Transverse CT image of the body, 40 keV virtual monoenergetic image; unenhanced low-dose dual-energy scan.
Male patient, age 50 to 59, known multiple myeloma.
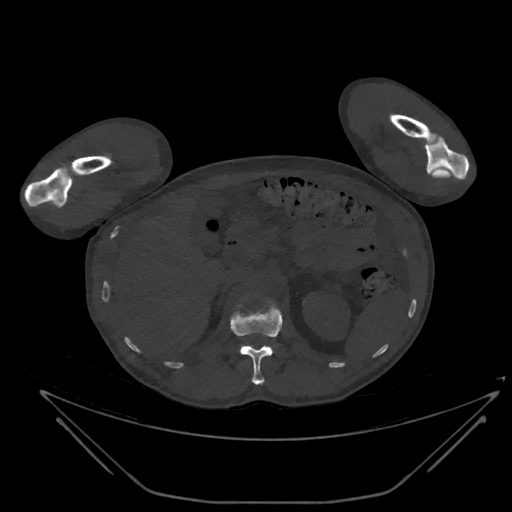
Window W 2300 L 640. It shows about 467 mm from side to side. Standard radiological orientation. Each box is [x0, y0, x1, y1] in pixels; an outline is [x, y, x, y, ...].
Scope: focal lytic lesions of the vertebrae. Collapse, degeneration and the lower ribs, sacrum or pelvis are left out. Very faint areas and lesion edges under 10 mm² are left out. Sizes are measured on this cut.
The slice lies in the lumbar spine.
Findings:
No focal lytic lesion is marked on this image.